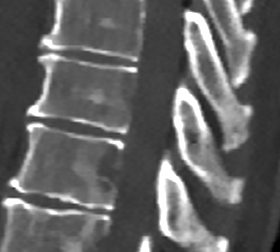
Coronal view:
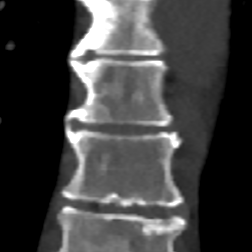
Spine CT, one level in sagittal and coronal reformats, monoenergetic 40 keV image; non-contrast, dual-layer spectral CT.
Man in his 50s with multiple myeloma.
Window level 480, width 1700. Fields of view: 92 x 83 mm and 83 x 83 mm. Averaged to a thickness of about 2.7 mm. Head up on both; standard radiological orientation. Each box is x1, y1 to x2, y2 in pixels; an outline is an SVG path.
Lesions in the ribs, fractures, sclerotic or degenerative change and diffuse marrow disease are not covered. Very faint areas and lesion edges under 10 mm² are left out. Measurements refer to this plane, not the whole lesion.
Region: thoracic spine.
Centered on T9. Also in view: T7, T8, T10 and T11.
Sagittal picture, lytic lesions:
Focal lytic lesion, 9 mm, at x1=49 y1=73 x2=71 y2=97. Focal lytic lesion, 11 mm, at x1=91 y1=147 x2=117 y2=175. Focal lytic lesion, 5 mm, at x1=98 y1=180 x2=110 y2=191.
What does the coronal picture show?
Focal lytic lesion, 6 mm, at x1=122 y1=83 x2=135 y2=102.
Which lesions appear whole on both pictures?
The lesion at x1=49 y1=73 x2=71 y2=97 (sagittal) is the one at x1=122 y1=83 x2=135 y2=102 (coronal): 7 mm front to back, 4 mm side to side, 8 mm tall.